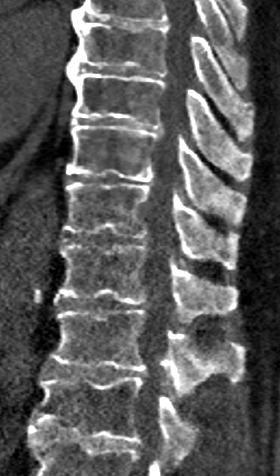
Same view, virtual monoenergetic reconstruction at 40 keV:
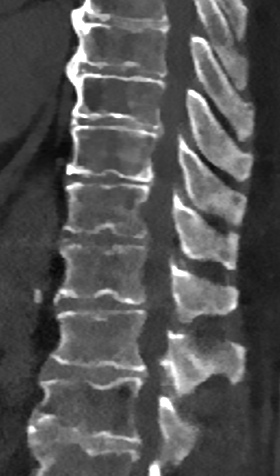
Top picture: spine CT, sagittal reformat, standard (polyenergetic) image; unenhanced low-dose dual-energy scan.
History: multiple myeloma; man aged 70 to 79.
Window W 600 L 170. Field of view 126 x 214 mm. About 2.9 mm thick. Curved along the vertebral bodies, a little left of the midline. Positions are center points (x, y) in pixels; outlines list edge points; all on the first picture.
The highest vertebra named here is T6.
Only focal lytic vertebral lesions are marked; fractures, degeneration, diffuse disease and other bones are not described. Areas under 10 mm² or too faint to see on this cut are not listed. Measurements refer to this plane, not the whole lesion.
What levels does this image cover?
The image shows T6 to L3.
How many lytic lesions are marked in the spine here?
Two osteolytic lesions.
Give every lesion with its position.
- 1.2 x 0.6 cm osteolytic lesion, in 2 parts (size of the first), center (100, 42) and center (127, 45); about 20 HU inside.
- 1.3 x 0.8 cm osteolytic lesion, at center (93, 92); about 20 HU inside.